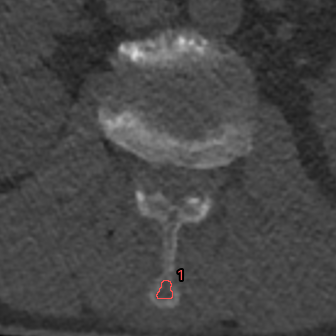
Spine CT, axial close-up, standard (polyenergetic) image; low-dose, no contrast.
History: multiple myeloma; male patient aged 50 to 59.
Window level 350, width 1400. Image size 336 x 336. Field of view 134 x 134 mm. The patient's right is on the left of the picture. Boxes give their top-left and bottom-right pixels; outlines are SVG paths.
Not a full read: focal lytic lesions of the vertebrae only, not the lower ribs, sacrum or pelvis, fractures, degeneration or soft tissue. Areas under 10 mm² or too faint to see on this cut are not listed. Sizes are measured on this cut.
Region: lumbar spine.
The slice cuts parts of L2 and L3.
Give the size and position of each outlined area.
1. 8 x 6 mm lytic lesion, at x1=157 y1=281 x2=171 y2=297.